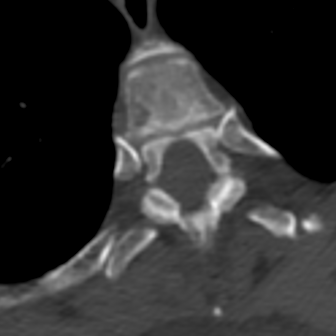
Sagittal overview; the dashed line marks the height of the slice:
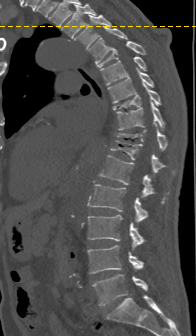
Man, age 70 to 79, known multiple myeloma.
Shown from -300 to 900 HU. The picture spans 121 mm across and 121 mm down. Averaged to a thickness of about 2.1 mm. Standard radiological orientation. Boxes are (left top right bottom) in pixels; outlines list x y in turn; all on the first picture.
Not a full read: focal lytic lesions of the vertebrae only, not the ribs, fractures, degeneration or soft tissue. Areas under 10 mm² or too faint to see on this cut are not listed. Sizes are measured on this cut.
First image: axial CT of the spine, zoomed in, virtual monoenergetic reconstruction at 80 keV; low-dose technique without contrast.
The slice cuts parts of T2, T3, T4 and T5.
Recorded lesions:
- 7 x 4 mm focal osteolytic lesion, at (136 108 148 125).